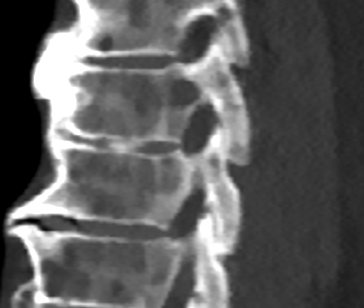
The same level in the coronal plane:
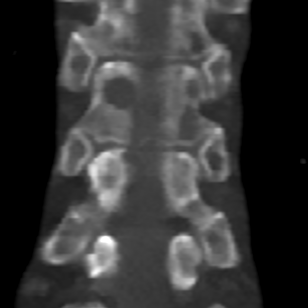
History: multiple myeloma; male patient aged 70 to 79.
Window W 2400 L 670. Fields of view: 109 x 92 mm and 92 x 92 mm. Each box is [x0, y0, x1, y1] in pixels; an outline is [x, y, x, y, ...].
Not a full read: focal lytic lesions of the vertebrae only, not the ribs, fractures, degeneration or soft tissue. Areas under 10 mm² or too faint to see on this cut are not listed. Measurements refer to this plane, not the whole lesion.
Spine CT, one level in sagittal and coronal reformats, 40 keV virtual monoenergetic image; low-dose technique without contrast.
The pictures show the thoracic spine.
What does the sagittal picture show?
Focal lytic lesion, 4 x 4 mm, at [99, 37, 111, 50]. Focal lytic lesion, partly visible, outline [129, 0, 147, 0, 147, 7, 144, 10, 148, 17, 146, 26, 136, 28, 129, 25]. Focal lytic lesion, 11 x 5 mm, outline [143, 81, 147, 82, 146, 91, 150, 96, 150, 103, 144, 115, 140, 116, 135, 110, 135, 101, 140, 96, 138, 89]. 9 x 8 mm focal lytic lesion, outline [176, 79, 192, 83, 196, 90, 196, 97, 184, 107, 173, 106, 170, 103, 171, 85]. Focal lytic lesion, 17 x 13 mm, outline [68, 245, 76, 250, 76, 267, 88, 276, 88, 286, 78, 296, 71, 294, 68, 286, 57, 295, 49, 296, 47, 274, 41, 264, 47, 260, 61, 263, 64, 259, 64, 248].
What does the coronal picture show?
8 x 4 mm focal lytic lesion, at [186, 30, 204, 53]. Focal lytic lesion, 10 x 8 mm, outline [115, 78, 127, 79, 132, 87, 132, 96, 121, 109, 109, 103, 104, 95, 105, 86]. 10 x 6 mm focal lytic lesion, outline [187, 106, 194, 109, 197, 132, 193, 139, 183, 139, 179, 136, 179, 115]. Focal lytic lesion, 5 x 3 mm, at [187, 82, 197, 97].
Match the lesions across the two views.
The lesion at [170, 79, 196, 107] (sagittal) is the one at [104, 78, 132, 109] (coronal): 8 mm front to back, 8 mm side to side, 9 mm tall.